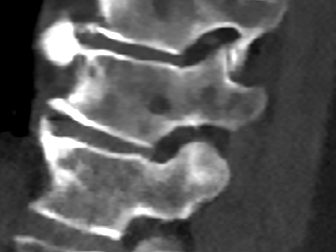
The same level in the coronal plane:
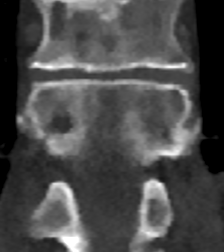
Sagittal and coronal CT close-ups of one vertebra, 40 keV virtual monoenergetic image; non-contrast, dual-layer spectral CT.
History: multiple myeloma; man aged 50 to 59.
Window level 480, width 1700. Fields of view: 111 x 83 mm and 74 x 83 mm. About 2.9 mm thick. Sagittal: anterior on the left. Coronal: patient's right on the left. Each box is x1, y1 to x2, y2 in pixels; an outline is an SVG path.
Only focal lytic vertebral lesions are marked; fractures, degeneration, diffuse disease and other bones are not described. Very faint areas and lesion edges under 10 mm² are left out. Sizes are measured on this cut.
Thoracic and lumbar spine.
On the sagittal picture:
Partly shown focal osteolytic lesion, at x1=153 y1=0 x2=169 y2=15. Focal osteolytic lesion, 7 by 6 mm, at x1=150 y1=94 x2=169 y2=114. Focal osteolytic lesion, 4 by 3 mm, at x1=117 y1=180 x2=129 y2=190.
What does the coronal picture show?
11 by 5 mm focal osteolytic lesion, at x1=50 y1=3 x2=66 y2=34. 9 by 7 mm focal osteolytic lesion, at x1=49 y1=113 x2=72 y2=133.
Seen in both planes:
Sagittal x1=150 y1=94 x2=169 y2=114 matches coronal x1=49 y1=113 x2=72 y2=133; AP 6 mm, transverse 8 mm, craniocaudal 7 mm.